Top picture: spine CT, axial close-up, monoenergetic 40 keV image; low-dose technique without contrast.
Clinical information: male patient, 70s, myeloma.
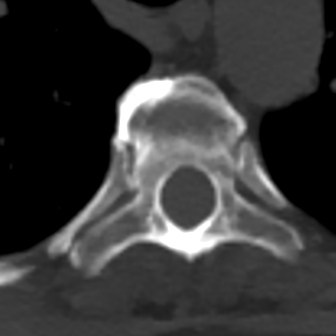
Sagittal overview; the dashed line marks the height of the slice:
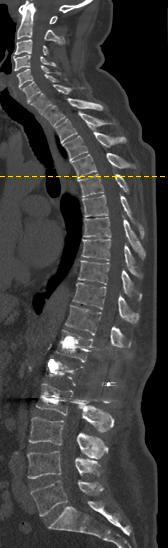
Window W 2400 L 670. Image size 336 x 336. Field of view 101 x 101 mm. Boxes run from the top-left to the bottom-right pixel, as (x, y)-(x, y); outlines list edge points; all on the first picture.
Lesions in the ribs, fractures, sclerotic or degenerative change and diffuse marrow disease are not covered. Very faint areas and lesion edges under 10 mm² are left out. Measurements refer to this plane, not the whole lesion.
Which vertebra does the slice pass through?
The slice cuts parts of T4 and T5.
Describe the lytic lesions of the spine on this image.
No focal lytic lesion is marked on this image.